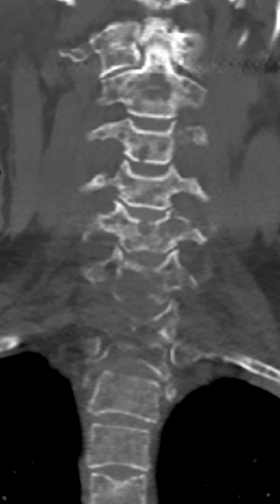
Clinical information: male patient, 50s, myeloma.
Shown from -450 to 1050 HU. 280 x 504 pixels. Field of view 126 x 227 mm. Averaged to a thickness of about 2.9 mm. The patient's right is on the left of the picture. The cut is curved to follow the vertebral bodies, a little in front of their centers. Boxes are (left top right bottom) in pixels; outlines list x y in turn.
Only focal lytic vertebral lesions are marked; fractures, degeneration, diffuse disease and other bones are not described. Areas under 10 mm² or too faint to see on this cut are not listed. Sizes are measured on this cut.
Coronal CT reformat of the spine, conventional image; low-dose, no contrast.
The image shows C1 to T4.
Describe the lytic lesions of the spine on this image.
- 4 by 3 mm focal osteolytic lesion, at (108 90 115 97).
- 15 by 12 mm focal osteolytic lesion, at (138 74 170 100).
- 6 by 4 mm focal osteolytic lesion, at (138 146 148 158).
- 9 by 4 mm focal osteolytic lesion, at (120 172 135 186).
- 6 by 5 mm focal osteolytic lesion, at (139 221 150 234).
- 15 by 8 mm focal osteolytic lesion, outline (169 219 181 220 183 225 177 233 166 232 164 235 168 238 168 241 165 245 161 245 163 238 159 233 160 226).
- 72 by 44 mm focal osteolytic lesion, in 4 parts (size of the first), outline (171 262 176 270 170 279 177 282 161 283 169 295 148 295 154 304 166 304 165 309 148 318 131 318 132 331 142 324 161 326 156 338 142 341 150 349 163 350 161 364 155 366 138 357 100 364 94 389 86 395 90 376 74 375 71 370 79 367 71 363 87 353 86 363 97 364 108 356 112 345 101 351 101 338 92 336 84 347 59 347 58 330 78 319 78 309 94 301 124 270 165 277 170 272 164 267), outline (131 364 145 366 154 372 160 380 141 378 137 374 114 373 114 370 118 367), (101 398 113 406) and (159 396 167 408).
- 7 by 4 mm focal osteolytic lesion, at (95 428 106 442).
- Partly shown focal osteolytic lesion, in 2 parts, (123 489 143 503) and (95 477 107 486).